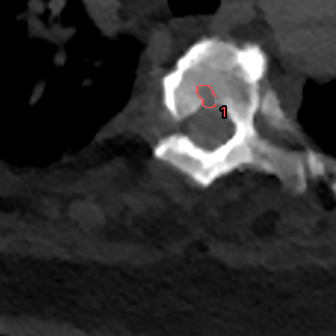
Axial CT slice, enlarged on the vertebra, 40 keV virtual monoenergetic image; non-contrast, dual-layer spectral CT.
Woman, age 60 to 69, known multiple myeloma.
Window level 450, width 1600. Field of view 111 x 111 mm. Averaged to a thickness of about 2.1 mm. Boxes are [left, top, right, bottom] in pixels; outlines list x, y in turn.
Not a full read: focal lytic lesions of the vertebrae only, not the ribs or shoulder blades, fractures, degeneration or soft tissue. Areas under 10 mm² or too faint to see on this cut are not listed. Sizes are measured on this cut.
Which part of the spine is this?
Thoracic spine.
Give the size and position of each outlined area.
1. 8 x 4 mm lytic lesion, at [197, 86, 214, 106].